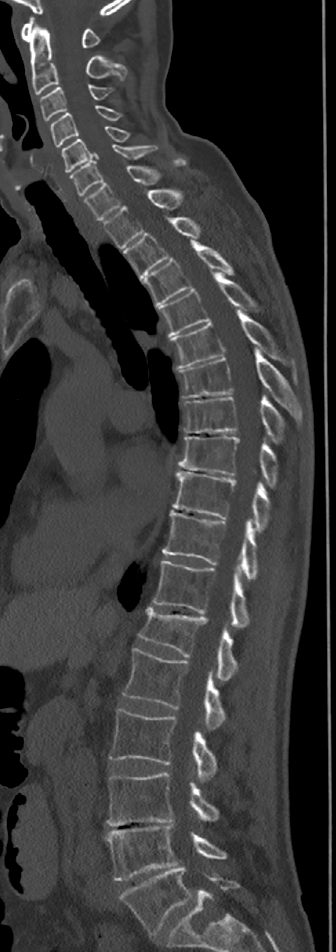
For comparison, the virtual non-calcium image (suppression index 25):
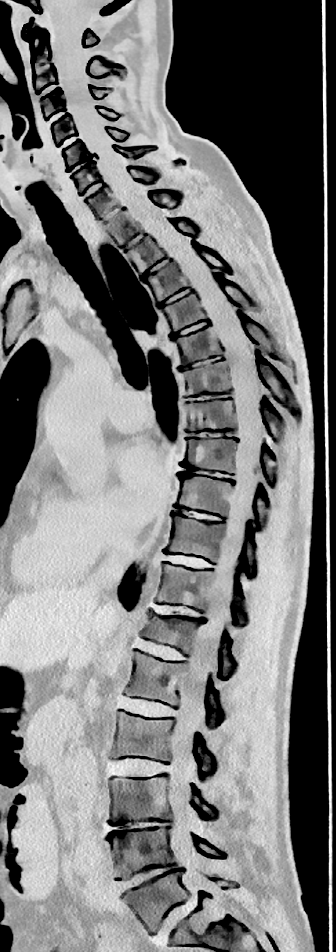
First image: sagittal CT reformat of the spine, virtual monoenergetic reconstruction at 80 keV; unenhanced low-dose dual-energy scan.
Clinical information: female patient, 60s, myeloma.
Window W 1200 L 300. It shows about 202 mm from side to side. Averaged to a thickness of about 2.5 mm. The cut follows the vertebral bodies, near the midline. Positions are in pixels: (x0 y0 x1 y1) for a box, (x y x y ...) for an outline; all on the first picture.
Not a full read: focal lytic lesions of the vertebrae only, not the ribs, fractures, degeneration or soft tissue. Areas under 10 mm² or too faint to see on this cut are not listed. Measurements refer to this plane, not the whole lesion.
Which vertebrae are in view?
The image shows C1 to L5.
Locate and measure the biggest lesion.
Focal osteolytic lesion, 1.6 x 1.0 cm, at (149 783 165 809).
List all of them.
Focal osteolytic lesion, 1.0 x 0.6 cm, at (36 64 49 73).
Focal osteolytic lesion, 0.4 x 0.3 cm, at (70 157 75 163).
Focal osteolytic lesion, 1.3 x 0.5 cm, at (131 252 145 271).
Focal osteolytic lesion, 1.4 x 0.4 cm, at (145 237 160 255).
Focal osteolytic lesion, 1.1 x 0.4 cm, at (152 278 162 294).
Focal osteolytic lesion, 1.0 x 0.4 cm, at (206 257 220 265).
Focal osteolytic lesion, 1.2 x 0.4 cm, at (171 310 177 329).
Focal osteolytic lesion, 0.5 x 0.4 cm, seen as 2 separate areas, of which the first was measured, (210 343 217 350) and (211 329 214 336).
Focal osteolytic lesion, 0.9 x 0.3 cm, at (202 372 207 387).
Focal osteolytic lesion, 0.6 x 0.3 cm, at (197 411 202 420).
Focal osteolytic lesion, 1.0 x 0.5 cm, at (196 445 203 461).
Focal osteolytic lesion, 0.8 x 0.5 cm, at (183 591 191 602).
Focal osteolytic lesion, 1.6 x 1.0 cm, at (149 783 165 809).
Focal osteolytic lesion, 0.6 x 0.3 cm, at (160 883 168 888).